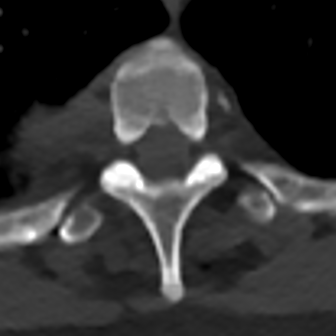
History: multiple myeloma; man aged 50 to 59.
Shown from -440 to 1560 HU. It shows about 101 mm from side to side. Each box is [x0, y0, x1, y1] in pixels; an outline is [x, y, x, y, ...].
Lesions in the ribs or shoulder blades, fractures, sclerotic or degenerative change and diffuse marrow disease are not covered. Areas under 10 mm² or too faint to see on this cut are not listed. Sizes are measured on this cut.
Spine CT, axial close-up, virtual monoenergetic reconstruction at 40 keV; low-dose, no contrast.
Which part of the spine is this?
The slice lies in the thoracic spine.
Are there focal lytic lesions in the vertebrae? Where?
No focal lytic lesion is marked on this image.